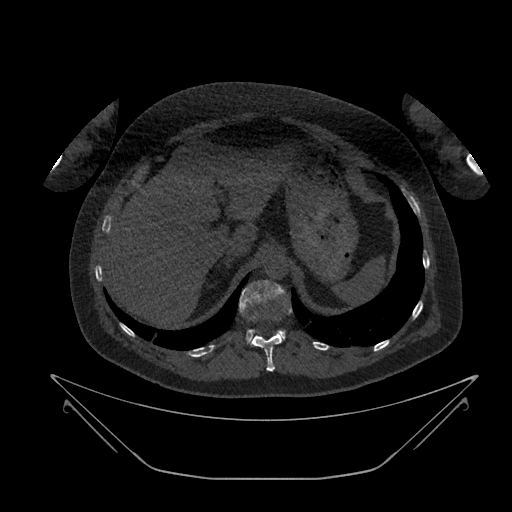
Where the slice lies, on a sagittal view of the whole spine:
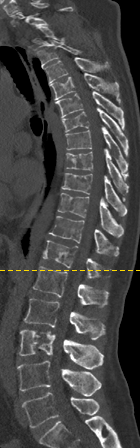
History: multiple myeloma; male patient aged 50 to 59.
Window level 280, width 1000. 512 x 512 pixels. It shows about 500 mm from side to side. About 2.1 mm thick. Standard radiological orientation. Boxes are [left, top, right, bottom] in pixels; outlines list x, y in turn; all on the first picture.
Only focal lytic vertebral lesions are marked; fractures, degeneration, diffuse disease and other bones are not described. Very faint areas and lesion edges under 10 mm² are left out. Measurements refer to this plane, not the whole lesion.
First image: CT, axial slice, full field of view, conventional reconstruction; low-dose, no contrast.
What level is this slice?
The slice cuts parts of T12 and L1.
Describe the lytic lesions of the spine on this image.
No lytic lesion was outlined on this cut.